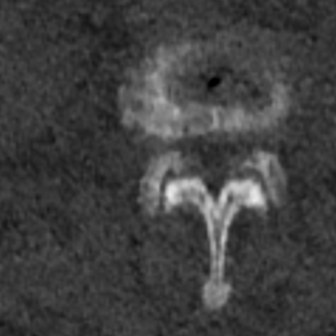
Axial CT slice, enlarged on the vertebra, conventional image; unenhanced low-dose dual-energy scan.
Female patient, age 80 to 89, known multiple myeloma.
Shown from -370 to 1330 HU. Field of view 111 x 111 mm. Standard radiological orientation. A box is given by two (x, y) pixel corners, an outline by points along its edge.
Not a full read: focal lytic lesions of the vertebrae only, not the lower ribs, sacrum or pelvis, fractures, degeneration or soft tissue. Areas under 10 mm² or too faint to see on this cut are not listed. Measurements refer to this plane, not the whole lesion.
Region: lumbar spine.
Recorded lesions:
No lytic lesion is recorded on this cut.